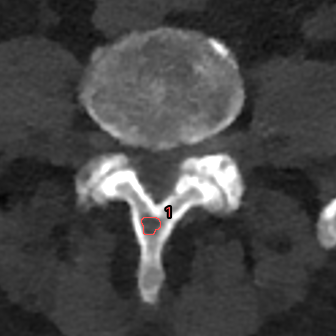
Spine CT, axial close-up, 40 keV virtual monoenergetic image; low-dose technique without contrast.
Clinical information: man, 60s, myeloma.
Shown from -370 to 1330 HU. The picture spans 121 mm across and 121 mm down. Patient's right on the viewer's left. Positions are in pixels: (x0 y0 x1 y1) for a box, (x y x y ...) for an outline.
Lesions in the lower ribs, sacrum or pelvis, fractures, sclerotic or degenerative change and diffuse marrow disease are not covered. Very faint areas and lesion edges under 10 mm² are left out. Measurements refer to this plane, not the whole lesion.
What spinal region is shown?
The slice lies in the lumbar spine.
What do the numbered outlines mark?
1. Focal osteolytic lesion, 7 by 6 mm, at (142 218 159 233).